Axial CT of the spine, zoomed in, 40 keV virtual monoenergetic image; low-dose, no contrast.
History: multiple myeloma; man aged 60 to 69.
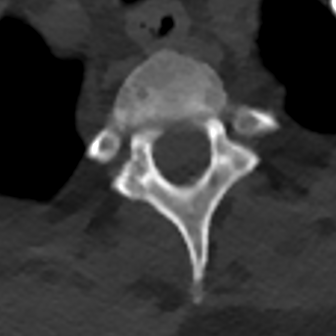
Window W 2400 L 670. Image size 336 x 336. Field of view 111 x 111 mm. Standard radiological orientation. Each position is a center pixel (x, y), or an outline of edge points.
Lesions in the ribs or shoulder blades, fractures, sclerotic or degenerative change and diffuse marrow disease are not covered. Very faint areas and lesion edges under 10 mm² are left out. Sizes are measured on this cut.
The slice lies in the thoracic spine.
Levels in the slice: T1 and T2.
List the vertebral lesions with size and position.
No lytic lesion is recorded on this cut.